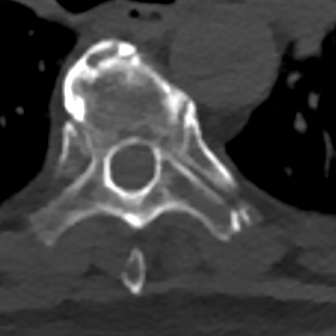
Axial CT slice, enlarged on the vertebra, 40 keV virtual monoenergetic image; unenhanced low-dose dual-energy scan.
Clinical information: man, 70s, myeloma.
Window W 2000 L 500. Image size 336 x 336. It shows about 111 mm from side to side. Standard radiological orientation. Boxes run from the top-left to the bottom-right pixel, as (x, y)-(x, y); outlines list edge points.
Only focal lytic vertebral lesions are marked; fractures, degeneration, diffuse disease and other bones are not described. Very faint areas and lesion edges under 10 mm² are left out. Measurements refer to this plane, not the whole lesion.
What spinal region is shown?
The slice lies in the thoracic spine.
Vertebra: (39, 42)-(239, 242).
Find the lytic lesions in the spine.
Focal lytic lesion, 12 mm, at (119, 125)-(153, 138).